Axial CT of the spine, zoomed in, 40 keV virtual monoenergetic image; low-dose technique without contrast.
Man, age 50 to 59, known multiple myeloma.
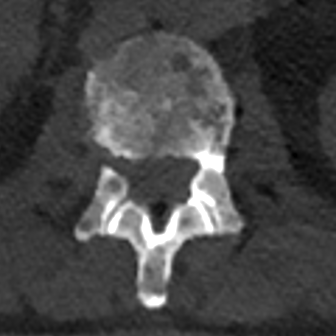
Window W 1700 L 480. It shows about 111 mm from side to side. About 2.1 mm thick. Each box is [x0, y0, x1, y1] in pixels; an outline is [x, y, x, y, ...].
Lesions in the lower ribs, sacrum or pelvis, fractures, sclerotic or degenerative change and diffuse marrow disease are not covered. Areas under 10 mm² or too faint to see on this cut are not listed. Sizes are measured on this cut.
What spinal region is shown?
Region: lumbar spine.
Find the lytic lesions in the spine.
- 23 by 9 mm focal lytic lesion, in 2 parts (size of the first), outline [177, 53, 185, 55, 196, 71, 203, 70, 201, 76, 203, 93, 195, 99, 195, 106, 198, 110, 197, 118, 191, 115, 190, 68, 187, 68, 186, 73, 174, 70, 174, 56] and [207, 107, 220, 126].